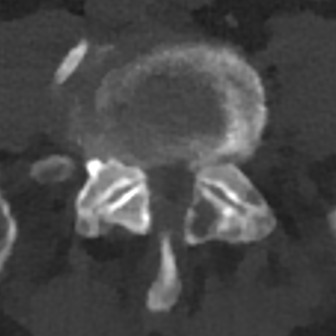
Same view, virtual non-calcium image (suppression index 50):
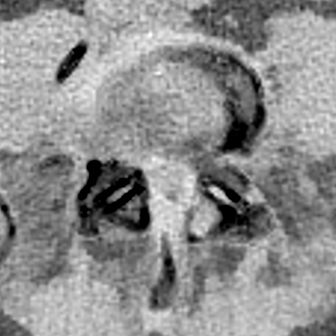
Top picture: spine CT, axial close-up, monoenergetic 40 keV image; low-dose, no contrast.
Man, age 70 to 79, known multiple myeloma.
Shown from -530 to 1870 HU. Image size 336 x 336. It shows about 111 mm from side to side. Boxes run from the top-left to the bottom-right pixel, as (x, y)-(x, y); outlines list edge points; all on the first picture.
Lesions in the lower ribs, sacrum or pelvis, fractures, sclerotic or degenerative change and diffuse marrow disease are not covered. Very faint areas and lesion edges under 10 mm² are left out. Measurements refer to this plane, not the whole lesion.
Region: lumbar spine.
The slice cuts parts of L4 and L5.
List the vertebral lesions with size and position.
1.0 x 0.6 cm focal lytic lesion, at (193, 205)-(213, 234).
In all, one focal lytic lesion on this image.